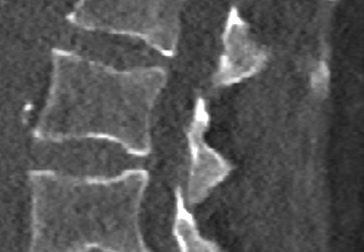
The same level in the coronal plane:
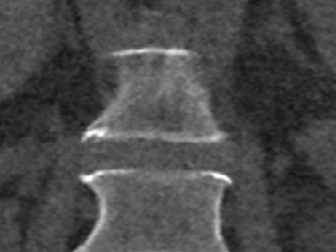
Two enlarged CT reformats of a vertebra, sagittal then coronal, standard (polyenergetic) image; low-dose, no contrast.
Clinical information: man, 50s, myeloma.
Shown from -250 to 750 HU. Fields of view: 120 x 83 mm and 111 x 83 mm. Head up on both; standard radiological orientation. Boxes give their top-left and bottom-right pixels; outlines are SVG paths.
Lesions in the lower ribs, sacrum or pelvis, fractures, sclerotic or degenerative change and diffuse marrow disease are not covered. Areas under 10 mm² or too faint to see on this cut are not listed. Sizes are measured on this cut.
The pictures show the lumbar spine.
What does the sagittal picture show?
- Focal lytic lesion, 11 by 7 mm, at x1=48 y1=99 x2=70 y2=131.
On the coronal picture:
Focal lytic lesion, 11 by 9 mm, at x1=157 y1=100 x2=183 y2=131.
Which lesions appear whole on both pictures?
The lesion at x1=48 y1=99 x2=70 y2=131 (sagittal) is the one at x1=157 y1=100 x2=183 y2=131 (coronal): 7 mm front to back, 9 mm side to side, 11 mm tall.